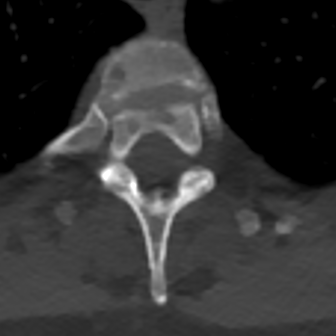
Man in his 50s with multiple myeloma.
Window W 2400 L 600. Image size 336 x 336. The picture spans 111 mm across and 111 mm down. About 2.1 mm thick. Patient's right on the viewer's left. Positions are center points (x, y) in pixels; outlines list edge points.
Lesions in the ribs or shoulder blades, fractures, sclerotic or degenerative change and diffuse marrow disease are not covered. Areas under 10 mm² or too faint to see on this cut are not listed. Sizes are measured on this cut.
Transverse CT image centered on the spine, virtual monoenergetic reconstruction at 40 keV; low-dose, no contrast.
Region: thoracic spine.
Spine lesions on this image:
Lytic lesion, 5 mm, at center (117, 73).
Lytic lesion, 5 mm, at center (134, 125).
Lytic lesion, 6 mm, at center (164, 117).